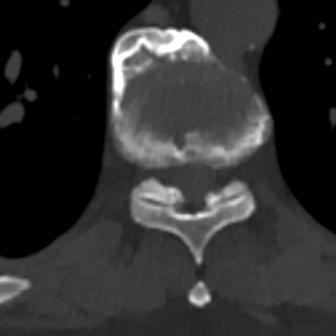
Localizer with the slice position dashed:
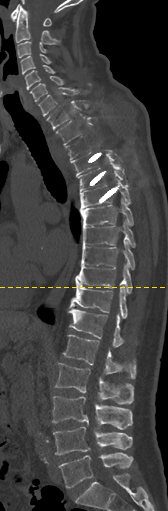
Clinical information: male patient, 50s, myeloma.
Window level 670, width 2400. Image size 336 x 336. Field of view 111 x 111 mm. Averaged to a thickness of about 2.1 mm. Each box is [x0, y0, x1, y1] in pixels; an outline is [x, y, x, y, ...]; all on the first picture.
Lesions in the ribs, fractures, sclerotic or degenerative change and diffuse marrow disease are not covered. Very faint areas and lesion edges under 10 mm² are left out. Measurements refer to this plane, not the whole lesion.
First image: axial CT of the spine, zoomed in, virtual monoenergetic reconstruction at 40 keV; unenhanced low-dose dual-energy scan.
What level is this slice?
The slice cuts parts of T9, T10 and T11.
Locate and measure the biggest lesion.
No lytic lesion was outlined on this cut.